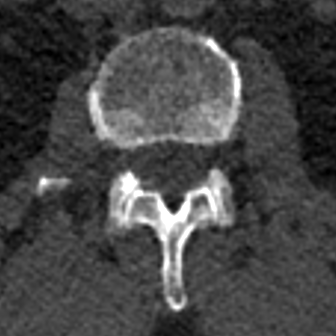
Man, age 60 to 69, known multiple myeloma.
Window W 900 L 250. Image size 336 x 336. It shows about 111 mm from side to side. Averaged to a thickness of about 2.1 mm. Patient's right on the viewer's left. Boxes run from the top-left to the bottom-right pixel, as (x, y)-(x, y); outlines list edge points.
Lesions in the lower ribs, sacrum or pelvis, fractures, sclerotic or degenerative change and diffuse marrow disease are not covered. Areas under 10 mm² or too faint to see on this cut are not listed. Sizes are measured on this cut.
Transverse CT image centered on the spine, conventional reconstruction; unenhanced low-dose dual-energy scan.
The slice lies in the lumbar spine.
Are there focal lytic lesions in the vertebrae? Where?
No lytic lesion was outlined on this cut.